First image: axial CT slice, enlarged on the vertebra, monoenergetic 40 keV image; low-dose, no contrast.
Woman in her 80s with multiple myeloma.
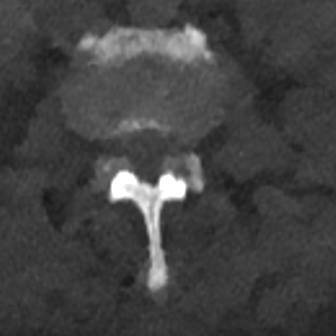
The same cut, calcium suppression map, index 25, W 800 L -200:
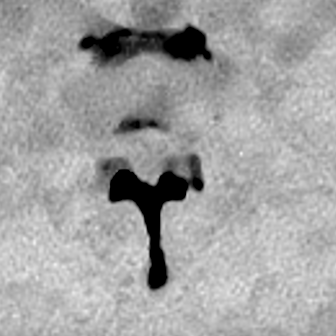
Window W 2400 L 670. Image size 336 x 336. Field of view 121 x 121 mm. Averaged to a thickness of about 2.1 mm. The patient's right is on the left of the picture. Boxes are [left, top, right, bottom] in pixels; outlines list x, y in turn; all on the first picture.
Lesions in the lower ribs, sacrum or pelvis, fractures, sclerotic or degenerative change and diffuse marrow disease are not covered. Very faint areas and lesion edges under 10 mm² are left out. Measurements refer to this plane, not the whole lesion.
Region: lumbar spine.
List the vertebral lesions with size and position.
No lytic lesion was outlined on this cut.